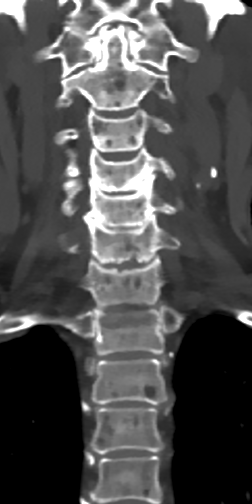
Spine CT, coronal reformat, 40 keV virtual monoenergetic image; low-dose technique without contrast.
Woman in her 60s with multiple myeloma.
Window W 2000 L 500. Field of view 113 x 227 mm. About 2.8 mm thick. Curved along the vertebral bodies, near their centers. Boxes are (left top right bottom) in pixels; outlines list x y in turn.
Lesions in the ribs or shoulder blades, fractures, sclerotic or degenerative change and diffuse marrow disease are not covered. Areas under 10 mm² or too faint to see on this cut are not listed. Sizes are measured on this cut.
Levels shown: C1 to T4.
Levels:
C1: (37 23 198 76); C2: (56 26 173 110); C3: (55 110 171 151); C4: (64 148 173 190); C5: (61 176 178 225); C6: (62 216 180 263); C7: (83 256 162 305); T1: (95 310 164 354); T2: (93 359 166 404); T3: (90 408 162 453); T4: (90 456 162 503)
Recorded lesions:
Osteolytic lesion, 6 by 5 mm, at (114 78 125 90). Osteolytic lesion, 6 by 5 mm, at (94 122 105 132). 7 by 5 mm osteolytic lesion, at (145 386 156 397). Osteolytic lesion, 8 by 5 mm, at (101 415 114 432).
In all, four osteolytic lesions on this image. Largest: 8 by 5 mm.